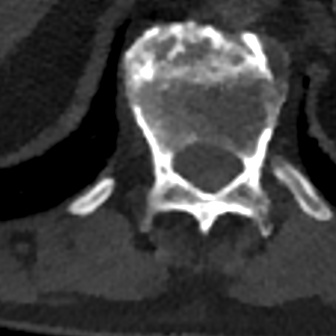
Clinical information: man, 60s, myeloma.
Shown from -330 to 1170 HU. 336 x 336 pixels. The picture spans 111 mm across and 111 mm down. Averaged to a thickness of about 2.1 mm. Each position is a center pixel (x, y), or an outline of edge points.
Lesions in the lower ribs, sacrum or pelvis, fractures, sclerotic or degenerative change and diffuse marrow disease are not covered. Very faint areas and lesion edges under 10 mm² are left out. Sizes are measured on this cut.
Axial CT of the spine, zoomed in, 40 keV virtual monoenergetic image; low-dose technique without contrast.
The slice lies in the thoracic and lumbar spine.
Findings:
2.4 x 2.0 cm osteolytic lesion, in 2 parts (size of the first), outline (238, 77) (244, 86) (260, 84) (264, 89) (261, 96) (266, 97) (264, 120) (258, 124) (255, 138) (248, 140) (242, 148) (225, 134) (215, 133) (214, 104) (211, 104) (211, 116) (208, 117) (209, 104) (206, 100) (209, 88) (225, 83) (230, 90) and center (196, 99).